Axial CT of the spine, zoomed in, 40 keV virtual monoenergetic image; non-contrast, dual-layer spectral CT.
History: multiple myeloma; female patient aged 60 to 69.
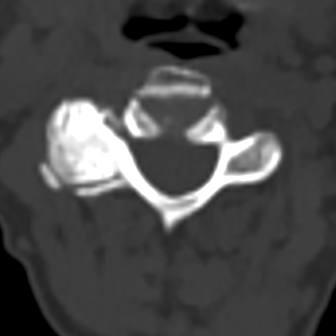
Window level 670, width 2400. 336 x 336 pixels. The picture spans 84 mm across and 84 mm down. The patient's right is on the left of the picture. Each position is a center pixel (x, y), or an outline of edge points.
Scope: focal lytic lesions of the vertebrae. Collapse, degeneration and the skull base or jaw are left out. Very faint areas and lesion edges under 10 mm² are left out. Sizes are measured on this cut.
The slice lies in the cervical spine.
The slice cuts parts of C3 and C4.
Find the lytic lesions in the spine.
No lytic lesion is recorded on this cut.